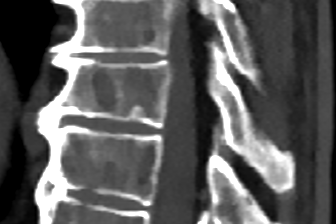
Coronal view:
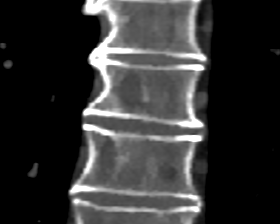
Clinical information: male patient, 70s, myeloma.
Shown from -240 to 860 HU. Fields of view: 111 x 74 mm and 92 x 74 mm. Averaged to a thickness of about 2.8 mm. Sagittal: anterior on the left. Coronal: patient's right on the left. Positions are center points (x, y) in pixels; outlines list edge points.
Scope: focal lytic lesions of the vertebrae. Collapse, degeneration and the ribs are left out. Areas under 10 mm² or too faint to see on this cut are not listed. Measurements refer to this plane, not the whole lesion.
Sagittal and coronal CT close-ups of one vertebra, monoenergetic 40 keV image; low-dose technique without contrast.
Region: thoracic spine.
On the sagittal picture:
14 x 8 mm osteolytic lesion, at center (104, 90).
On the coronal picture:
Osteolytic lesion, 12 x 9 mm, at center (127, 89).
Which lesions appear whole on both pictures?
Sagittal center (104, 90) matches coronal center (127, 89); AP 8 mm, transverse 10 mm, craniocaudal 13 mm.